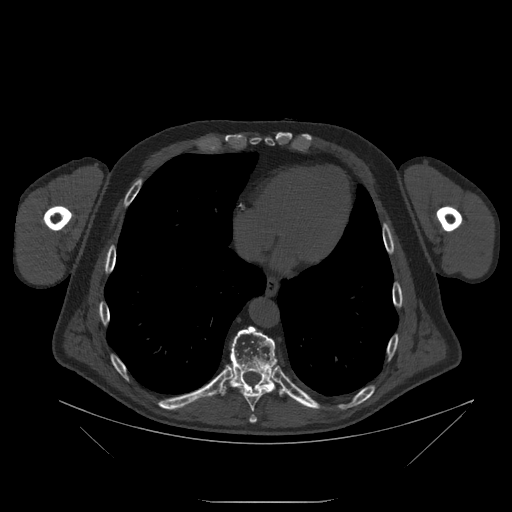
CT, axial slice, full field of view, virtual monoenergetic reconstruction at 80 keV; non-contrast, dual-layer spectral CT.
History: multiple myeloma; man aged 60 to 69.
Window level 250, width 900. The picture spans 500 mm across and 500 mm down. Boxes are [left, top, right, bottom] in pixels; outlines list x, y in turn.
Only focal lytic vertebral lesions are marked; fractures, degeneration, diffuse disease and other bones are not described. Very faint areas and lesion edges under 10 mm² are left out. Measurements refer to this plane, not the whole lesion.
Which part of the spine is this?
Thoracic spine.
Levels in the slice: T8, T9 and T10.
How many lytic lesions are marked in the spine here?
Two osteolytic lesions.
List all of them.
- 3.1 x 2.4 cm osteolytic lesion, in 3 parts (size of the first), outline [246, 334, 252, 334, 253, 336, 261, 339, 261, 341, 257, 341, 259, 345, 256, 348, 259, 357, 257, 354, 252, 354, 250, 356, 243, 354, 242, 357, 237, 359, 236, 357, 239, 355, 239, 353, 235, 349, 237, 339, 241, 335], [261, 346, 269, 353] and [261, 355, 269, 361].
- 0.5 x 0.3 cm osteolytic lesion, at [248, 365, 252, 367].